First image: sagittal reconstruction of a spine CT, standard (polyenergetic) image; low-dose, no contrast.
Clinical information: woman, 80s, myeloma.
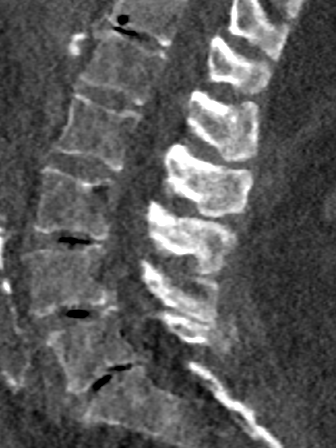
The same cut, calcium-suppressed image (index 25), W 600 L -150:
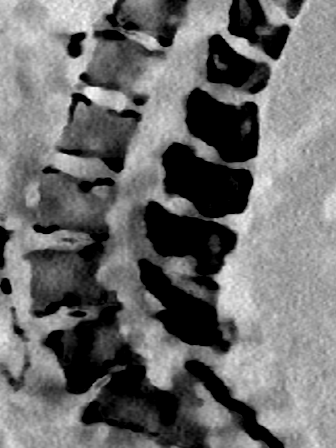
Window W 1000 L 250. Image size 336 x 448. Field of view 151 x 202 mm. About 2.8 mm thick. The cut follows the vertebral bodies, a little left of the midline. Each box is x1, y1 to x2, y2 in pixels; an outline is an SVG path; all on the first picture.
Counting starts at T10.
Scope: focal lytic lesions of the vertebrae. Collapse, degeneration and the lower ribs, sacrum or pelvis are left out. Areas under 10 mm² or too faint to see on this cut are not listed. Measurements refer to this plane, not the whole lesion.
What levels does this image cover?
The image shows T10 to L5.
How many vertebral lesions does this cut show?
One osteolytic lesion.
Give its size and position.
Osteolytic lesion, 8 mm, at x1=92 y1=186 x2=108 y2=199.